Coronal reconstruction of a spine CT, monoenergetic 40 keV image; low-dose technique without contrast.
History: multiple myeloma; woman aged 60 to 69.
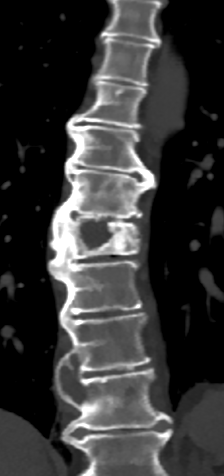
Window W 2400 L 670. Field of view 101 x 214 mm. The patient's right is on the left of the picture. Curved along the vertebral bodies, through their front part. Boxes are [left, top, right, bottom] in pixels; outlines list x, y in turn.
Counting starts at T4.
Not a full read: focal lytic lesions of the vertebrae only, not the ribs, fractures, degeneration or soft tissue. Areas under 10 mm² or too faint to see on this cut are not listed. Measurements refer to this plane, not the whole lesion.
The image shows T4 to L1.
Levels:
T4: [102, 0, 161, 41]
T5: [96, 39, 155, 84]
T6: [68, 82, 145, 127]
T7: [66, 126, 153, 179]
T8: [53, 169, 154, 238]
T9: [49, 215, 139, 269]
T10: [51, 261, 141, 316]
T11: [57, 314, 150, 374]
T12: [57, 354, 170, 434]
L1: [63, 431, 170, 475]
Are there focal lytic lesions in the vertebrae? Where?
[{"label": "lytic lesion", "size": "14 mm", "location": "[80, 220, 110, 247]"},
{"label": "lytic lesion", "size": "22 mm", "location": "outline [73, 354, 77, 355, 77, 361, 79, 363, 75, 376, 77, 381, 83, 387, 88, 387, 93, 384, 97, 389, 96, 391, 88, 391, 87, 394, 90, 397, 85, 398, 80, 403, 75, 401, 63, 390, 61, 382, 61, 368, 67, 366, 71, 370, 74, 369, 74, 366, 70, 362, 70, 358]"},
{"label": "lytic lesion", "size": "5 mm", "location": "[125, 387, 135, 395]"}]